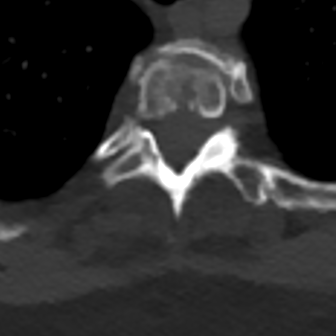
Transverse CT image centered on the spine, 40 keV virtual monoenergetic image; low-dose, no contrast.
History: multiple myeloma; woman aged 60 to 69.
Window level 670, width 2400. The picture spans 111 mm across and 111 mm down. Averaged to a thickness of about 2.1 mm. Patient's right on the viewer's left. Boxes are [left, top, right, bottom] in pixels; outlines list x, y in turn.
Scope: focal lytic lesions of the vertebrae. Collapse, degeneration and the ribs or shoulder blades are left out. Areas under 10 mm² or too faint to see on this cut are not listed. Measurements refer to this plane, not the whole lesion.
The slice lies in the thoracic spine.
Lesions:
| Label | Size on this cut | Position |
|---|---|---|
| focal osteolytic lesion | 4 mm | [208, 83, 216, 93] |